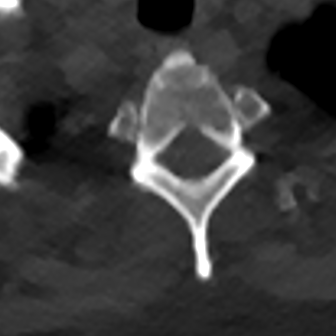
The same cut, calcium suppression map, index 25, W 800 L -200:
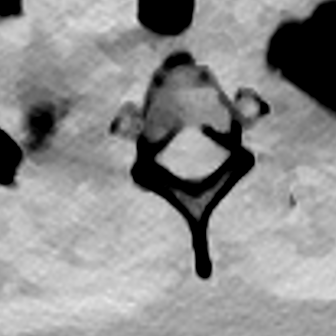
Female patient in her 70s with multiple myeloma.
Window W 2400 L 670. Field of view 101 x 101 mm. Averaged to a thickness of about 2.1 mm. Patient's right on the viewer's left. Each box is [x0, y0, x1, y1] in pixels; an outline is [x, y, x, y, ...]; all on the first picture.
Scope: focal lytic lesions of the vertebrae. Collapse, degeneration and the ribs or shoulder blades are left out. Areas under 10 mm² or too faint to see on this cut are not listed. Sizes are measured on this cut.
Top picture: transverse CT image centered on the spine, 40 keV virtual monoenergetic image; low-dose, no contrast.
Thoracic spine.
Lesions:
No lytic lesion was outlined on this cut.